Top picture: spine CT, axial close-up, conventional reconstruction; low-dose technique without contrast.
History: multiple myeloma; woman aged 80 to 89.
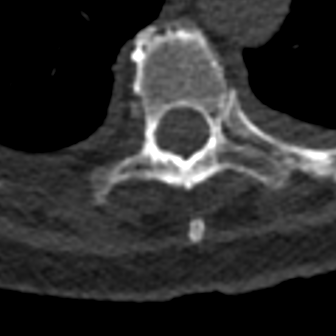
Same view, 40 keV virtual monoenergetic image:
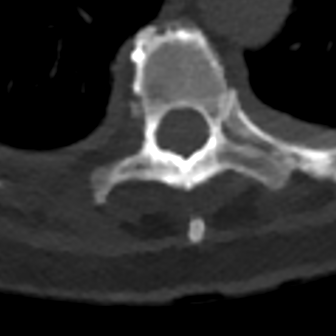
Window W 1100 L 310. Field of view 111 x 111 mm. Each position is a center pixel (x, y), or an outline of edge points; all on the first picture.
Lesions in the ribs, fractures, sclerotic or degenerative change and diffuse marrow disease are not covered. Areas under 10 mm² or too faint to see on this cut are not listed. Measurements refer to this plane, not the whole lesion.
The slice lies in the thoracic spine.
This is T5.
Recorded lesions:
No lytic lesion is recorded on this cut.